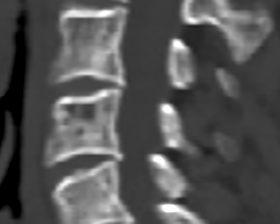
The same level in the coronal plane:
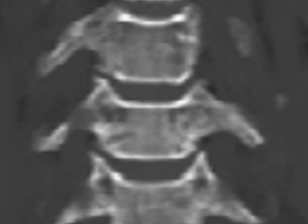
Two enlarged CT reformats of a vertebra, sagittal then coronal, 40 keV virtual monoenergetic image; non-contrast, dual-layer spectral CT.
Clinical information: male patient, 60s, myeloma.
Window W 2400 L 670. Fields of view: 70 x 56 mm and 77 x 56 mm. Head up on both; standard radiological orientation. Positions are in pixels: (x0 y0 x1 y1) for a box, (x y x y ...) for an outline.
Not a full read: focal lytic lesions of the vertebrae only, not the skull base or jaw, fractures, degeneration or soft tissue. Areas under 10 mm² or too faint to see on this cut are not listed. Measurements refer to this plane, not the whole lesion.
The pictures show the cervical spine.
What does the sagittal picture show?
- 7 by 4 mm focal osteolytic lesion, at (68 104 94 120).
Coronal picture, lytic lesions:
7 by 4 mm focal osteolytic lesion, at (99 106 127 121).
5 by 3 mm focal osteolytic lesion, at (99 175 113 195).
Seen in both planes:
Sagittal (68 104 94 120) matches coronal (99 106 127 121); AP 7 mm, transverse 7 mm, craniocaudal 4 mm.